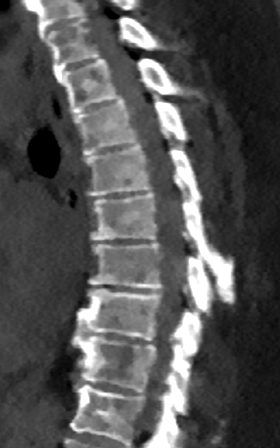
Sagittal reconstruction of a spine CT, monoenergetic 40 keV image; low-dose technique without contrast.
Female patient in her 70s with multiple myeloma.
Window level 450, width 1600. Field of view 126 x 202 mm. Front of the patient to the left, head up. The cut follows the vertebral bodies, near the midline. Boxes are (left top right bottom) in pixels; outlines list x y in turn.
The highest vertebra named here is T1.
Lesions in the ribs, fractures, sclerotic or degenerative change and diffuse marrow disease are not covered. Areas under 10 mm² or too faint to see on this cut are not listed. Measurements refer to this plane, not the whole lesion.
Vertebrae in view: T1 to T11.
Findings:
6 x 5 mm focal osteolytic lesion, at (85 34 95 46).
6 x 5 mm focal osteolytic lesion, at (75 88 86 100).
7 x 4 mm focal osteolytic lesion, at (90 71 101 82).
8 x 6 mm focal osteolytic lesion, at (83 135 97 148).
6 x 4 mm focal osteolytic lesion, at (135 271 145 282).
5 x 3 mm focal osteolytic lesion, at (140 305 147 314).
16 x 11 mm focal osteolytic lesion, outline (125 345 129 345 132 348 133 360 125 367 124 372 126 377 108 374 107 373 114 373 118 370 119 360 111 352 118 347).
5 x 3 mm focal osteolytic lesion, at (100 423 110 430).